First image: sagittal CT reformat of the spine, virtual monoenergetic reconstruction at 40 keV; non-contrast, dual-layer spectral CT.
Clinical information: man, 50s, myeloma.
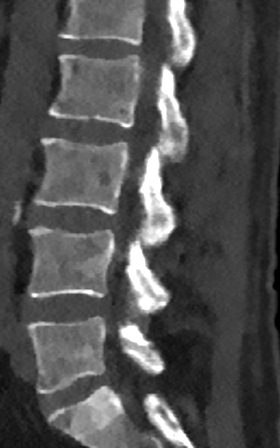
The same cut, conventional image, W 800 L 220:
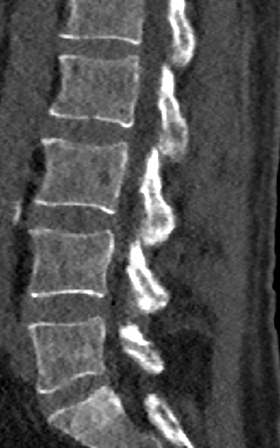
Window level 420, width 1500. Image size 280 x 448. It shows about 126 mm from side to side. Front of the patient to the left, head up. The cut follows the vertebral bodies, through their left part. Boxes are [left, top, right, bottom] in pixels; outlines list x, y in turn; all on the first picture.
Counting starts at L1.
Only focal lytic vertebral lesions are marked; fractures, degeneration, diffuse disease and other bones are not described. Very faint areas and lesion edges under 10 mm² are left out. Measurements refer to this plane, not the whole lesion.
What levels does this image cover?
Levels shown: L1 to L5.
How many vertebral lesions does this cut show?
One lytic lesion.
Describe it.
- Lytic lesion, 6 x 5 mm, at [99, 172, 109, 184].